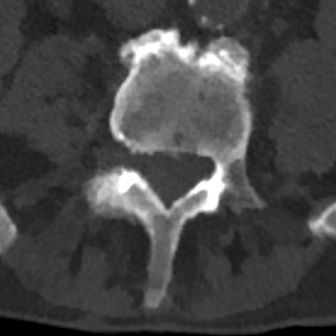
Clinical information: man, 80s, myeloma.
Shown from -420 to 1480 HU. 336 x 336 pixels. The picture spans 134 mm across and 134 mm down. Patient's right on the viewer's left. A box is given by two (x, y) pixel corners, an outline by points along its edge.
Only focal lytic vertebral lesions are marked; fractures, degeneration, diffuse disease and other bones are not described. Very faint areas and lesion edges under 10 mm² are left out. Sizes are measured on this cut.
Axial CT slice, enlarged on the vertebra, monoenergetic 40 keV image; low-dose, no contrast.
Lumbar spine.
The slice cuts parts of L4 and L5.
The vertebra's cross-section is at (100, 30)-(262, 304).
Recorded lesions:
No lytic lesion was outlined on this cut.